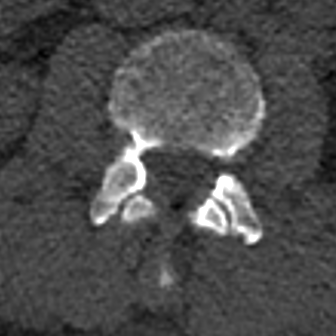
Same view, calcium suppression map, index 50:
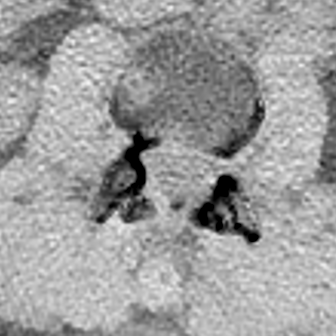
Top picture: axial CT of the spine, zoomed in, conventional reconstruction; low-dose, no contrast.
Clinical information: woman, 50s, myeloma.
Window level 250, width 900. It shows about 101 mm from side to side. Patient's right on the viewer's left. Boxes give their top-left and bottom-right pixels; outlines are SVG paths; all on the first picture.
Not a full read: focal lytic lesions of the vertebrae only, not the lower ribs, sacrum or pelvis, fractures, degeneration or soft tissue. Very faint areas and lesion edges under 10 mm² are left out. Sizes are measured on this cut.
The slice lies in the lumbar spine.
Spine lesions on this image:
No focal lytic lesion is marked on this image.